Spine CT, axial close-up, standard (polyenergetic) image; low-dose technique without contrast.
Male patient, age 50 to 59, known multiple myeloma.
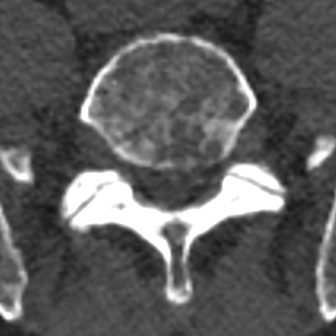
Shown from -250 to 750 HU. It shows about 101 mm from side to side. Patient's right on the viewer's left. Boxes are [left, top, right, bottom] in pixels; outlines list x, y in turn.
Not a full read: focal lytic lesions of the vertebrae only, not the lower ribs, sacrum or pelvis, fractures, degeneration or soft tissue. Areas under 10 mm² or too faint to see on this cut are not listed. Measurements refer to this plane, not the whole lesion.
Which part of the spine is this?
Region: lumbar spine.
The vertebra's cross-section is at [72, 34, 282, 302].
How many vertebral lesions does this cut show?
Two focal osteolytic lesions.
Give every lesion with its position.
14 by 8 mm focal osteolytic lesion, in 3 parts (size of the first), outline [124, 56, 147, 60, 146, 64, 141, 64, 135, 69, 134, 92, 130, 99, 124, 99, 120, 95, 120, 84, 113, 75], outline [101, 88, 105, 88, 106, 95, 121, 107, 120, 112, 111, 115, 101, 114, 101, 101, 98, 95] and outline [159, 43, 175, 47, 175, 54, 171, 58, 154, 58, 154, 50]; about 60 HU inside.
35 by 18 mm focal osteolytic lesion, in 2 parts (size of the first), outline [207, 59, 219, 59, 235, 80, 223, 80, 185, 119, 190, 125, 201, 127, 204, 133, 198, 146, 201, 151, 211, 141, 220, 146, 216, 156, 204, 162, 192, 156, 184, 159, 156, 156, 155, 142, 169, 144, 172, 141, 172, 122, 168, 114, 189, 89, 186, 80, 210, 76, 205, 69] and outline [147, 116, 152, 116, 153, 121, 141, 133, 140, 140, 137, 143, 127, 140, 126, 133]; about 60 HU inside.